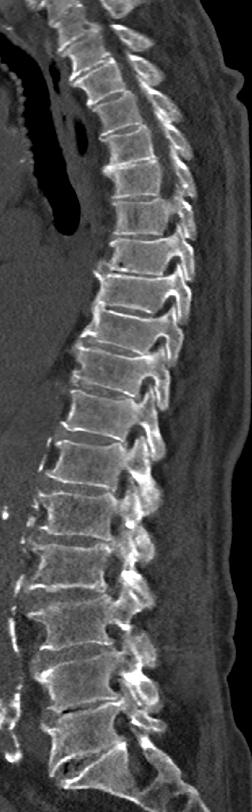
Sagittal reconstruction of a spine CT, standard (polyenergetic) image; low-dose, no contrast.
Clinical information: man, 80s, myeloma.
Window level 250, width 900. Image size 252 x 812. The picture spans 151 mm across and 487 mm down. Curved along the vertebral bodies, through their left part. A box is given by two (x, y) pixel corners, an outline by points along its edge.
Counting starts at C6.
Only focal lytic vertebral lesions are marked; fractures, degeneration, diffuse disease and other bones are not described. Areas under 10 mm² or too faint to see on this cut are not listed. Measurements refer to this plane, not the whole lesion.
Levels shown: C6 to L5.
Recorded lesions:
| Label | Size on this cut | Position |
|---|---|---|
| focal osteolytic lesion | 0.5 x 0.4 cm | (98, 85)-(105, 92) |
| focal osteolytic lesion | 0.9 x 0.5 cm | (130, 209)-(138, 223) |
| focal osteolytic lesion | 0.9 x 0.5 cm | (104, 365)-(113, 378) |